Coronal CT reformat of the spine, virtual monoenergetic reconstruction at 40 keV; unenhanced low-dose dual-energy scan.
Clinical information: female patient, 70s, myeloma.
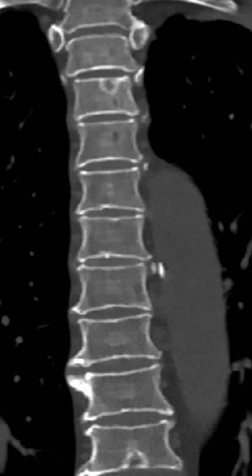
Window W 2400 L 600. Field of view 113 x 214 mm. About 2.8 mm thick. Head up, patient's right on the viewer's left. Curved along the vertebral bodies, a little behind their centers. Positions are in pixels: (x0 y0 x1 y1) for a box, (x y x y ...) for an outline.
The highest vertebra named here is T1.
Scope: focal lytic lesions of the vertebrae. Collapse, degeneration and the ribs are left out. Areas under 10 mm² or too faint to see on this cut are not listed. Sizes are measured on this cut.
Levels shown: T1 to T10.
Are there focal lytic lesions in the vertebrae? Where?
Focal lytic lesion, 8 x 3 mm, at (136 283 143 300).
Total: one focal lytic lesion.